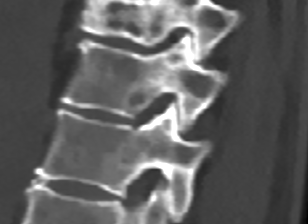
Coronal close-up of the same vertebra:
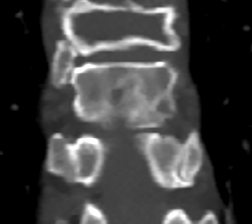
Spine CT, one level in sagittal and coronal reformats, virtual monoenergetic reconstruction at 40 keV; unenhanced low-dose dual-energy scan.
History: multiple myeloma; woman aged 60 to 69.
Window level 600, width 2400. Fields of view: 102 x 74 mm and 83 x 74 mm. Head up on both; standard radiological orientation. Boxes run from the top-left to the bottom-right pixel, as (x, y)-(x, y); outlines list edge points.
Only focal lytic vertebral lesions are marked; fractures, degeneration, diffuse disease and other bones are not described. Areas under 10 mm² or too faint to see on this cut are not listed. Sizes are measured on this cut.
The pictures show the thoracic spine.
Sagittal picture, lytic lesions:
- 12 mm lytic lesion, in 2 parts (size of the first), (108, 18)-(142, 34) and (108, 3)-(132, 13).
- 8 mm lytic lesion, at (204, 10)-(224, 27).
- 7 mm lytic lesion, at (114, 59)-(131, 72).
- 6 mm lytic lesion, at (129, 92)-(144, 106).
- 5 mm lytic lesion, at (177, 149)-(192, 160).
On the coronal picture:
- 32 mm lytic lesion, outline (94, 11) (128, 11) (151, 17) (160, 15) (161, 33) (169, 41) (166, 43) (142, 34) (128, 34) (118, 39) (97, 39) (89, 43) (75, 32) (74, 19).
- 6 mm lytic lesion, at (157, 100)-(171, 115).
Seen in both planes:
Sagittal (129, 92)-(144, 106) matches coronal (157, 100)-(171, 115); AP 5 mm, transverse 5 mm, craniocaudal 5 mm.